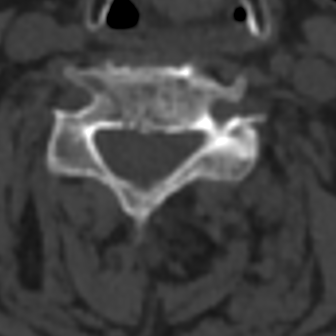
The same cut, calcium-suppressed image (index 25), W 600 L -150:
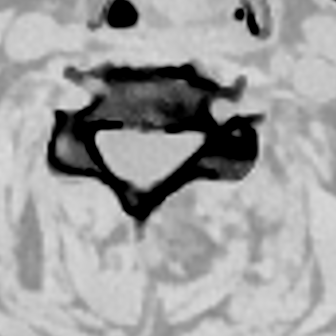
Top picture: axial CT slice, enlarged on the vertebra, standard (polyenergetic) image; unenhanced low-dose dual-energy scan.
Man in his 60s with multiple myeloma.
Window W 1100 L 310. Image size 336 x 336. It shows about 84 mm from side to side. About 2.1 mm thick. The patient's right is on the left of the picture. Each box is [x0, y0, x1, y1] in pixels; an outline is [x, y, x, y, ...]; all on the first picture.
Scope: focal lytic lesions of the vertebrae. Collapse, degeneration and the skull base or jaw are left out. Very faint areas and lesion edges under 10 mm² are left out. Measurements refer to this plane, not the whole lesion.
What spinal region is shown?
Cervical spine.
The vertebra's cross-section is at [48, 63, 261, 229].
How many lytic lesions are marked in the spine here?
No lytic lesion was outlined on this cut.